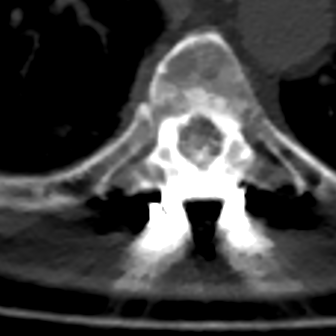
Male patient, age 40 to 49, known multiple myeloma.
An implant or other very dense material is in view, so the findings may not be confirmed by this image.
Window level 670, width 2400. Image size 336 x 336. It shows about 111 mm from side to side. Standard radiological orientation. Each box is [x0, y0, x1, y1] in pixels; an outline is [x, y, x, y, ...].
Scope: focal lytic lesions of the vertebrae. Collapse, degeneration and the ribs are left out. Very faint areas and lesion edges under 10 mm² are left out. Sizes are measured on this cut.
Spine CT, axial close-up, 40 keV virtual monoenergetic image; non-contrast, dual-layer spectral CT.
The slice lies in the thoracic spine.
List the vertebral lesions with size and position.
No lytic lesion was outlined on this cut.